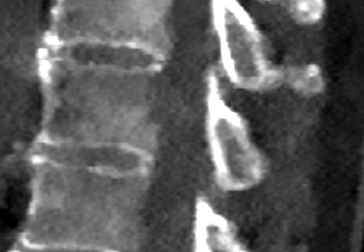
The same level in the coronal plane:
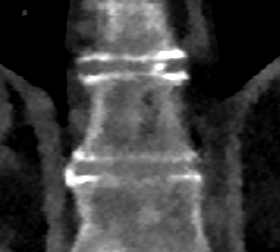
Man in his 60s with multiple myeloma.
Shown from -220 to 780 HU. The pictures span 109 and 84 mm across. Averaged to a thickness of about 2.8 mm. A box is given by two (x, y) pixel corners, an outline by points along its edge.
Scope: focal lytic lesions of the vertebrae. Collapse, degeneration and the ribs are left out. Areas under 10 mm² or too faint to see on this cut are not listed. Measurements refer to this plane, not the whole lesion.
Spine CT, one level in sagittal and coronal reformats, virtual monoenergetic reconstruction at 40 keV; unenhanced low-dose dual-energy scan.
The pictures show the thoracic spine.
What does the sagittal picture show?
- 6 by 5 mm focal osteolytic lesion, at (54, 101)-(69, 121).
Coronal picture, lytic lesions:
6 by 5 mm focal osteolytic lesion, at (140, 116)-(156, 135).
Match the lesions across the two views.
Sagittal (54, 101)-(69, 121) matches coronal (140, 116)-(156, 135); AP 5 mm, transverse 5 mm, craniocaudal 6 mm.